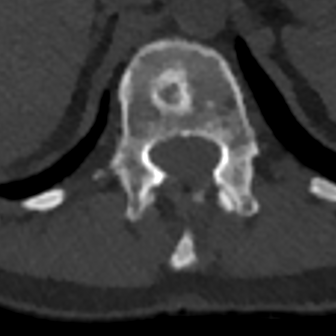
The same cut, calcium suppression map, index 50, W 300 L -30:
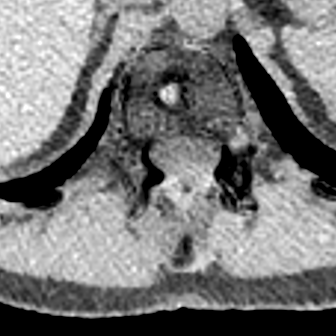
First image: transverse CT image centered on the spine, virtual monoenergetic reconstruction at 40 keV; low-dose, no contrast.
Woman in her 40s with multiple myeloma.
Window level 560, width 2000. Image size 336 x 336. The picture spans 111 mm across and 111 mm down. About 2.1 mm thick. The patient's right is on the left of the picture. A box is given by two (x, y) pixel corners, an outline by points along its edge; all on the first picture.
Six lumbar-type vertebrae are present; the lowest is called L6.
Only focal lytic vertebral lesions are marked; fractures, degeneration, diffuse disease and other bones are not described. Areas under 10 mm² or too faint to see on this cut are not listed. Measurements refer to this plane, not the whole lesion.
Thoracic and lumbar spine.
The slice cuts parts of T12 and L1.
The vertebra's cross-section is at (110, 39)-(257, 218).
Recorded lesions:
- Lytic lesion, 4 x 3 mm, at (225, 96)-(236, 109).